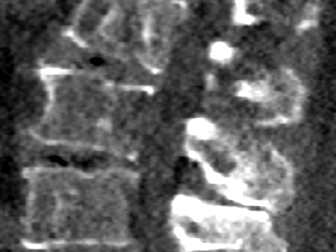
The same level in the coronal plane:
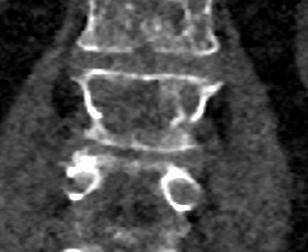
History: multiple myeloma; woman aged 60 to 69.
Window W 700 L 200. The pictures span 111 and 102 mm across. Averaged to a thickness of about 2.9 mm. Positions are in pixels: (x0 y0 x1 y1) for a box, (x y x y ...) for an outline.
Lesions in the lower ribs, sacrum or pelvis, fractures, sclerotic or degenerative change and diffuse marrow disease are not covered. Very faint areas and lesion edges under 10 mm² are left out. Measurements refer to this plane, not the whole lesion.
Two enlarged CT reformats of a vertebra, sagittal then coronal, conventional image; low-dose, no contrast.
Region: thoracic and lumbar spine.
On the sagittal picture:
- Focal osteolytic lesion, 15 x 7 mm, seen as 2 separate areas, of which the first was measured, outline (132 7 140 21 140 24 134 28 140 42 140 49 128 52 126 44 118 40 118 35 126 15 124 10) and outline (91 0 106 0 108 10 100 16 98 23 91 31 82 32 79 30 79 22).
- Focal osteolytic lesion, 31 x 16 mm, outline (67 77 97 79 99 89 110 96 116 91 145 94 147 103 137 121 137 138 115 131 113 120 108 116 90 121 81 112 68 111 67 103 62 100 62 81).
- Focal osteolytic lesion, 14 x 7 mm, seen as 3 separate areas, of which the first was measured, outline (40 189 50 189 55 202 46 214 46 223 36 230 32 225 38 210 35 203), (89 213 110 224) and (78 185 85 204).
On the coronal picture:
Focal osteolytic lesion, partly visible, seen as 3 separate areas, outline (96 0 125 0 116 17 127 27 131 25 135 16 132 0 167 0 180 5 184 10 184 26 176 32 168 21 156 15 145 17 140 22 142 40 137 40 106 20 105 10 96 8), (194 21 209 45) and (191 0 202 12).
Focal osteolytic lesion, 30 x 19 mm, seen as 2 separate areas, of which the first was measured, outline (97 78 124 87 138 81 156 80 160 100 171 103 175 112 166 125 157 130 136 127 123 134 111 131 105 125 104 112 93 104 88 87 90 81) and outline (186 85 194 86 199 98 191 114 187 114 181 104 181 91).